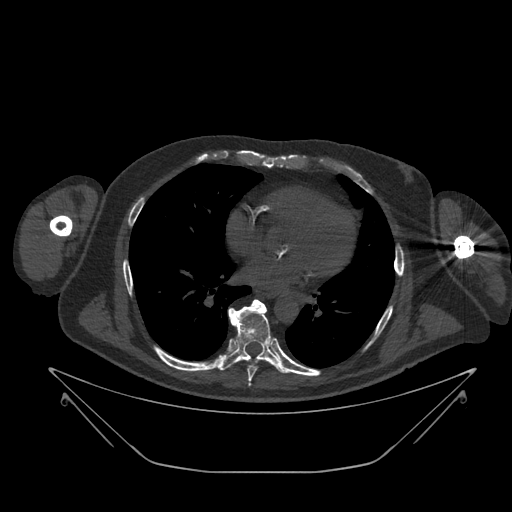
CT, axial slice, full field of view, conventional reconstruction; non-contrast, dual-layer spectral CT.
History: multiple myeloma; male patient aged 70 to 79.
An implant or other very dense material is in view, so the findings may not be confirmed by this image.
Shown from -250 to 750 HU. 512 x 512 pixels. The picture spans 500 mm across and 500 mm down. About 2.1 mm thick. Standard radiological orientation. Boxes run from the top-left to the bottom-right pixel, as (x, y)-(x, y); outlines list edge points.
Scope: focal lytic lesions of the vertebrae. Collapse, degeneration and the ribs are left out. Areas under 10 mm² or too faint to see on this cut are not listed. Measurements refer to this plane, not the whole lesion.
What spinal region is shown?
Thoracic spine.
Levels in the slice: T7 and T8.
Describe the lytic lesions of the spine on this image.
1.7 x 0.7 cm focal osteolytic lesion, at (245, 314)-(262, 320).